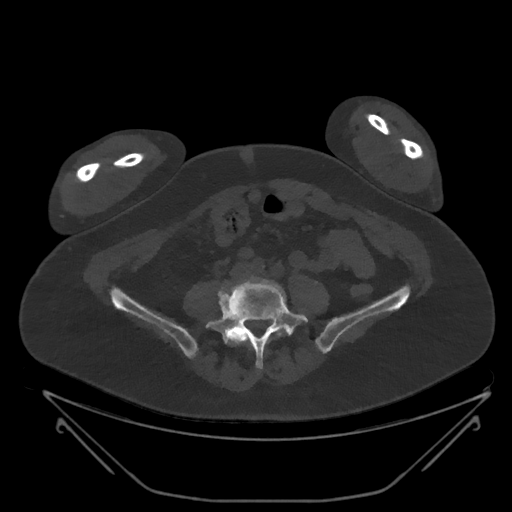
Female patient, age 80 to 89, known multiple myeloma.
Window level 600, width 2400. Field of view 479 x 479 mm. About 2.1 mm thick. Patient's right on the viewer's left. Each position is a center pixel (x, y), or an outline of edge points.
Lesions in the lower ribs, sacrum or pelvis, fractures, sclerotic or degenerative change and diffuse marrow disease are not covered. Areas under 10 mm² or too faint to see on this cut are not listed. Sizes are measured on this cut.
Transverse CT image of the body, 40 keV virtual monoenergetic image; unenhanced low-dose dual-energy scan.
Lumbar spine.
The slice cuts parts of L4 and L5.
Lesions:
No focal lytic lesion is marked on this image.